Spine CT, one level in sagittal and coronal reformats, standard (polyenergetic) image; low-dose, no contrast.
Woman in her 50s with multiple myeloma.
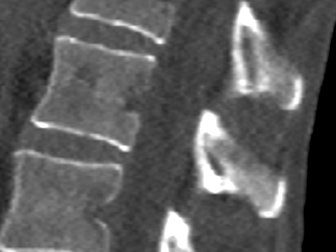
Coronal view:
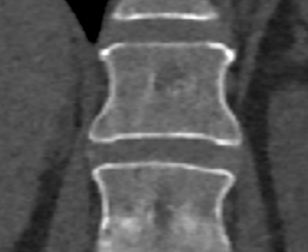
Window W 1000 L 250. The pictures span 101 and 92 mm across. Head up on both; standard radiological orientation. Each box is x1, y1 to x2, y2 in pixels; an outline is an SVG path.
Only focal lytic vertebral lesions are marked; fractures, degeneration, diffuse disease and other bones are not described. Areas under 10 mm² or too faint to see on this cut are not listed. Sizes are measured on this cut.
The pictures show the thoracic and lumbar spine.
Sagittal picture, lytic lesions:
- Lytic lesion, 16 by 9 mm, at x1=61 y1=63 x2=95 y2=114.
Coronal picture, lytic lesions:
- Lytic lesion, 10 by 7 mm, at x1=154 y1=63 x2=185 y2=95.
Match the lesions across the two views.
Sagittal x1=61 y1=63 x2=95 y2=114 matches coronal x1=154 y1=63 x2=185 y2=95; AP 10 mm, transverse 9 mm, craniocaudal 15 mm.